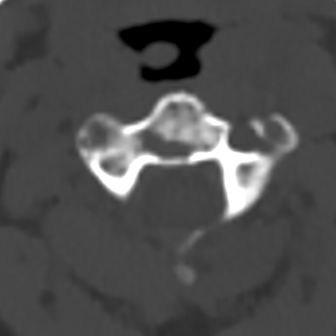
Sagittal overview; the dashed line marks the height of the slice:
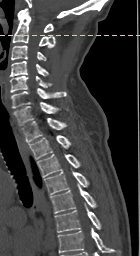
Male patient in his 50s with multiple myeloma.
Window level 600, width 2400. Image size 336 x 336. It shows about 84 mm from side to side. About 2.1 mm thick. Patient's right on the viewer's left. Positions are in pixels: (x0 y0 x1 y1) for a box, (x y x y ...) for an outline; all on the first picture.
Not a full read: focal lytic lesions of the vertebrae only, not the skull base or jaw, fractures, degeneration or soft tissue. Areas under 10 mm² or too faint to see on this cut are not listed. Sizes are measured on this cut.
Top picture: axial CT slice, enlarged on the vertebra, monoenergetic 40 keV image; low-dose technique without contrast.
The slice passes through C2.
Vertebra: (76 94 297 214).
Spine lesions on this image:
13 mm lytic lesion, at (142 129 192 155).
Summary: one lytic lesion.